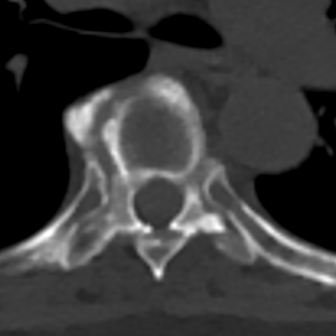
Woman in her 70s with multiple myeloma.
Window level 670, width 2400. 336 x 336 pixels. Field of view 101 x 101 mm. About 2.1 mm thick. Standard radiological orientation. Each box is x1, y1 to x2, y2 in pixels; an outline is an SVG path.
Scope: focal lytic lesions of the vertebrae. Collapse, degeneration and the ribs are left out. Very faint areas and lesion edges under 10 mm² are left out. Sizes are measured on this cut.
Axial CT slice, enlarged on the vertebra, monoenergetic 40 keV image; low-dose, no contrast.
Thoracic spine.
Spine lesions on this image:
No lytic lesion is recorded on this cut.